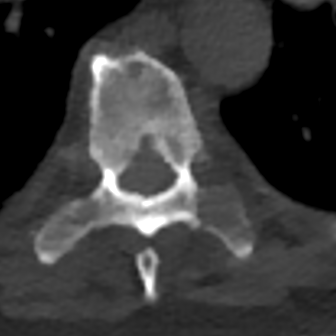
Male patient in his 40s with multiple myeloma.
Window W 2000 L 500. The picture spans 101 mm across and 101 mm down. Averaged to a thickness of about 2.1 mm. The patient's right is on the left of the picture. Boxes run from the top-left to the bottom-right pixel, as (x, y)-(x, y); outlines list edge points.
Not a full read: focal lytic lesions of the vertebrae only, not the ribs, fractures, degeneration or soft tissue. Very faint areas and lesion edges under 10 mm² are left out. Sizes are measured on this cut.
Axial CT of the spine, zoomed in, virtual monoenergetic reconstruction at 40 keV; unenhanced low-dose dual-energy scan.
The slice lies in the thoracic spine.
Levels in the slice: T7 and T8.
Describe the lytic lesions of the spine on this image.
5 by 4 mm focal osteolytic lesion, at (129, 62)-(143, 77). Focal osteolytic lesion, 7 by 3 mm, at (168, 140)-(180, 161).
Total: two focal osteolytic lesions. The largest measures 7 by 3 mm.